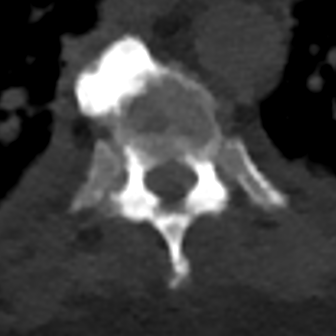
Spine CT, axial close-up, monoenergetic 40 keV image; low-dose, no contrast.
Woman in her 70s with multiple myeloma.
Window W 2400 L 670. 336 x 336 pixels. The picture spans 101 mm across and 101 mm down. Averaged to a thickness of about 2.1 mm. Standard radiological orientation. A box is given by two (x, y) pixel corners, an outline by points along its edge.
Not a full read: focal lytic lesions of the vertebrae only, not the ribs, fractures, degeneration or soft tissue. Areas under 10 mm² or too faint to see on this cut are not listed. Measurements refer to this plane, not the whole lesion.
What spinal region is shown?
The slice lies in the thoracic spine.
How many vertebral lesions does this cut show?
One focal lytic lesion.
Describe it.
- 14 x 10 mm focal lytic lesion, at (127, 97)-(168, 133).